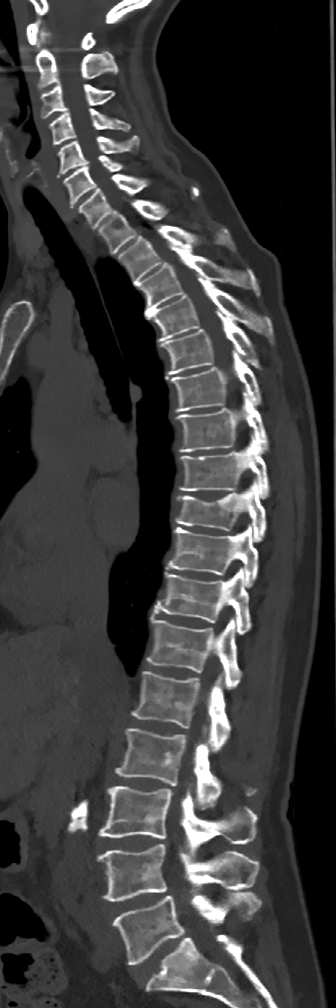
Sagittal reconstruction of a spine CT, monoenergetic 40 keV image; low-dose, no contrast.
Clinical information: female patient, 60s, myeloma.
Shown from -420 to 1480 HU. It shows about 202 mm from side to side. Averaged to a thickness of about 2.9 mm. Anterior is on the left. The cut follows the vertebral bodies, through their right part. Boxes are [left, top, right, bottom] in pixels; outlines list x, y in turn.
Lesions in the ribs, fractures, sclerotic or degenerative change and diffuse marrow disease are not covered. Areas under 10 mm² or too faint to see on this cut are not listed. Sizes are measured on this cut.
Vertebrae in view: C1 to L5.
Levels:
C1: [26, 23, 95, 49]
C2: [36, 50, 118, 87]
C3: [40, 85, 114, 116]
C4: [50, 110, 130, 143]
C5: [58, 136, 138, 174]
C6: [64, 156, 122, 206]
C7: [79, 174, 147, 227]
T1: [98, 188, 198, 252]
T2: [119, 226, 232, 284]
T3: [138, 247, 258, 315]
T4: [148, 279, 272, 341]
T5: [162, 313, 259, 373]
T6: [171, 354, 261, 411]
T7: [178, 393, 267, 453]
T8: [181, 437, 269, 498]
T9: [177, 484, 266, 540]
T10: [169, 526, 258, 586]
T11: [154, 569, 249, 634]
T12: [148, 619, 241, 688]
L1: [132, 672, 230, 751]
L2: [115, 729, 254, 808]
L3: [99, 786, 256, 845]
L4: [98, 845, 259, 900]
L5: [114, 893, 261, 964]
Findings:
7 x 3 mm osteolytic lesion, at [40, 61, 51, 65]. 7 x 6 mm osteolytic lesion, at [112, 219, 122, 228]. Osteolytic lesion, 5 x 4 mm, at [126, 255, 132, 261]. Osteolytic lesion, 7 x 5 mm, at [207, 269, 217, 276]. 6 x 3 mm osteolytic lesion, at [202, 467, 209, 472]. Osteolytic lesion, 8 x 5 mm, at [171, 600, 181, 609]. Osteolytic lesion, 7 x 4 mm, at [148, 682, 156, 690]. 6 x 4 mm osteolytic lesion, at [134, 738, 140, 745]. 14 x 8 mm osteolytic lesion, at [119, 878, 141, 890]. Osteolytic lesion, 9 x 5 mm, at [241, 868, 249, 882]. 7 x 3 mm osteolytic lesion, at [166, 902, 170, 912].
Summary: eleven osteolytic lesions. The largest measures 14 x 8 mm.